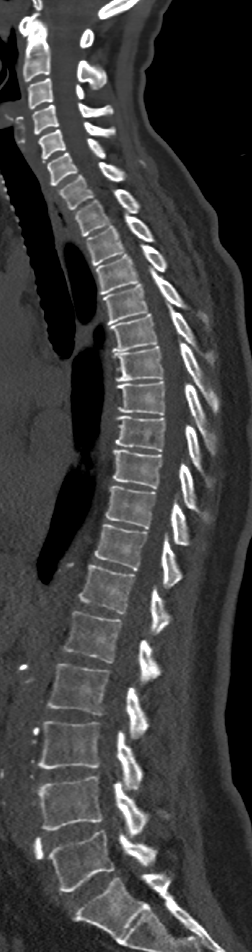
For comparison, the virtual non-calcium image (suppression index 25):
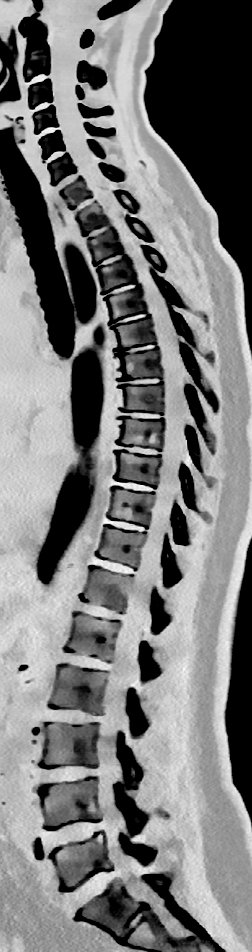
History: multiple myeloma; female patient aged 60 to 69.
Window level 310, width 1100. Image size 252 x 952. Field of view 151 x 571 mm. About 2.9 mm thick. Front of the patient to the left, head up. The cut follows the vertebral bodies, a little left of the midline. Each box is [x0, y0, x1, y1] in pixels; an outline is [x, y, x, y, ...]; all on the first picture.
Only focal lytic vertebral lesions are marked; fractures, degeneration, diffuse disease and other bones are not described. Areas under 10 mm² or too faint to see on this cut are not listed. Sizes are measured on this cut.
Top picture: sagittal reconstruction of a spine CT, conventional reconstruction; unenhanced low-dose dual-energy scan.
The image shows C1 to L5.
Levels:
C1: [18, 13, 94, 48]; C2: [23, 20, 107, 89]; C3: [28, 77, 82, 108]; C4: [33, 103, 112, 133]; C5: [40, 123, 115, 159]; C6: [48, 138, 105, 185]; C7: [59, 162, 123, 208]; T1: [75, 190, 139, 236]; T2: [87, 215, 152, 264]; T3: [96, 245, 165, 293]; T4: [103, 270, 205, 323]; T5: [111, 307, 212, 360]; T6: [115, 344, 218, 410]; T7: [118, 382, 211, 448]; T8: [116, 416, 200, 468]; T9: [113, 450, 195, 507]; T10: [106, 486, 188, 545]; T11: [95, 524, 182, 587]; T12: [79, 565, 169, 633]; L1: [64, 612, 159, 681]; L2: [48, 664, 148, 737]; L3: [38, 721, 141, 789]; L4: [38, 776, 146, 834]; L5: [49, 830, 156, 891]
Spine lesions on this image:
0.6 x 0.4 cm osteolytic lesion, at [127, 362, 133, 371]. Osteolytic lesion, 0.5 x 0.3 cm, at [135, 436, 141, 441].
Total: two osteolytic lesions.